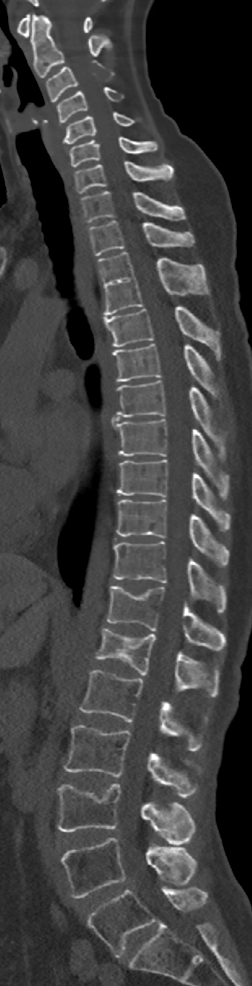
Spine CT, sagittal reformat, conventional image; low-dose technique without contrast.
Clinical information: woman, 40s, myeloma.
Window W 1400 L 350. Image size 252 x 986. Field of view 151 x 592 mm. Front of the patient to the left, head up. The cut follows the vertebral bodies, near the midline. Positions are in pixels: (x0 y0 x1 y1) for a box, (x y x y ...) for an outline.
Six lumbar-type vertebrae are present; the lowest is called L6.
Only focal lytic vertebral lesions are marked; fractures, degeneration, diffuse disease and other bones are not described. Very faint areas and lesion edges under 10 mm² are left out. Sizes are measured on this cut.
The image shows C1 to L6.
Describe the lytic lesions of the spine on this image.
| Label | Size on this cut | Position |
|---|---|---|
| focal lytic lesion | 4 by 3 mm | (74 97 80 102) |
| focal lytic lesion | 5 by 4 mm | (83 122 90 129) |
| focal lytic lesion | 6 by 4 mm | (84 175 91 183) |
| focal lytic lesion | 6 by 4 mm | (92 202 98 211) |
| focal lytic lesion | 5 by 2 mm | (143 359 147 366) |
| focal lytic lesion | 10 by 5 mm | (159 428 166 444) |
| focal lytic lesion | 6 by 3 mm | (141 467 145 475) |
| focal lytic lesion | 5 by 2 mm | (122 523 125 531) |
| focal lytic lesion | 5 by 4 mm | (149 523 155 530) |
| focal lytic lesion | 8 by 3 mm | (120 546 125 558) |
| focal lytic lesion | 5 by 3 mm | (160 560 166 565) |
| focal lytic lesion | 17 by 9 mm | (123 683 138 708) |
| focal lytic lesion | 6 by 4 mm | seen as 2 separate areas, of which the first was measured, (115 741 123 748) and (113 751 122 755) |
| focal lytic lesion | 12 by 5 mm | (78 855 86 874) |
| focal lytic lesion | 11 by 6 mm | (130 901 145 917) |